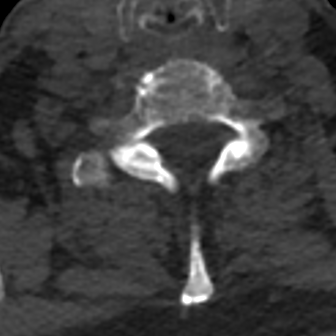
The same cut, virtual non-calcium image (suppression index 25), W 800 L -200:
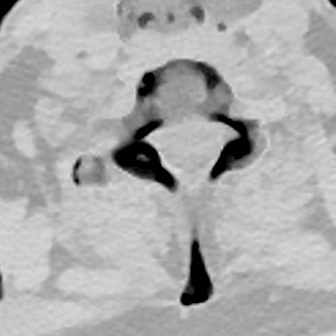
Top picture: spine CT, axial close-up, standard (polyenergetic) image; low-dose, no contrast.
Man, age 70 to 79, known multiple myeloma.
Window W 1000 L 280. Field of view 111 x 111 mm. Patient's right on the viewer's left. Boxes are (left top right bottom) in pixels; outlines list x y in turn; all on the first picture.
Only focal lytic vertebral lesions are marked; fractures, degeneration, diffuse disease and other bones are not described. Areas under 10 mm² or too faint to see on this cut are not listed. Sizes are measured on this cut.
Cervical and thoracic spine.
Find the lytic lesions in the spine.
No lytic lesion is recorded on this cut.